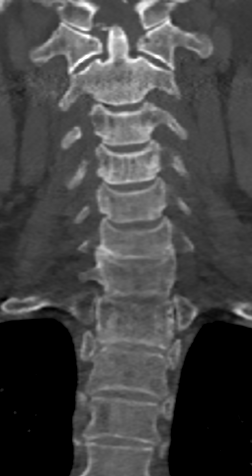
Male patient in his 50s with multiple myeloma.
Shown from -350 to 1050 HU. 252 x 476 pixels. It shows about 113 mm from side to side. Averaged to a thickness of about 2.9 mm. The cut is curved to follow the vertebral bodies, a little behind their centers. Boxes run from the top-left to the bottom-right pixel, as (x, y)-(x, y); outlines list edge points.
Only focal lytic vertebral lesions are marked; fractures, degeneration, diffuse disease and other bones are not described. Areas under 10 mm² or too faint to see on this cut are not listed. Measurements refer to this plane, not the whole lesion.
Spine CT, coronal reformat, standard (polyenergetic) image; low-dose technique without contrast.
Levels shown: C1 to T4.
Vertebrae:
C1: (29, 19)-(212, 72)
C2: (59, 26)-(179, 109)
C3: (61, 102)-(186, 147)
C4: (66, 140)-(186, 187)
C5: (74, 179)-(190, 222)
C6: (78, 218)-(192, 258)
C7: (81, 253)-(175, 296)
T1: (96, 295)-(173, 349)
T2: (87, 346)-(166, 396)
T3: (83, 397)-(160, 443)
T4: (80, 442)-(151, 475)
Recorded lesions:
| Finding | Size | Location |
|---|---|---|
| osteolytic lesion | 0.7 x 0.4 cm | (89, 114)-(103, 124) |
| osteolytic lesion | 0.6 x 0.3 cm | (141, 113)-(154, 120) |
| osteolytic lesion | 0.6 x 0.4 cm | (99, 410)-(108, 423) |